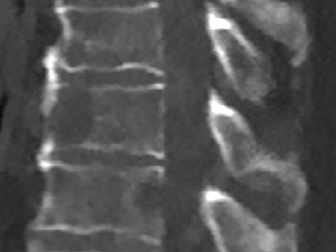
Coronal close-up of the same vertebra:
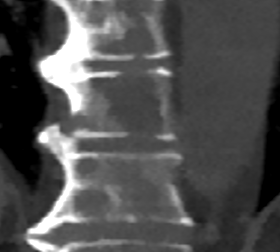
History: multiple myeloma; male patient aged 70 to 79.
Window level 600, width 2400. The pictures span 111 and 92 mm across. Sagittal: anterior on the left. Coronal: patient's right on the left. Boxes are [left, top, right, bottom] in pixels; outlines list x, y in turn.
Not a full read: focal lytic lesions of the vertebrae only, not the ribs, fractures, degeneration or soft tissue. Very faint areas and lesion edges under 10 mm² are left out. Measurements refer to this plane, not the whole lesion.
Two enlarged CT reformats of a vertebra, sagittal then coronal, virtual monoenergetic reconstruction at 40 keV; unenhanced low-dose dual-energy scan.
Thoracic spine.
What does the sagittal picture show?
- 1.0 x 0.5 cm lytic lesion, outline [75, 12, 82, 13, 83, 17, 88, 19, 97, 30, 92, 30, 87, 35, 75, 28, 72, 24].
- 2.0 x 1.2 cm lytic lesion, at [55, 88, 92, 146].
- 0.5 x 0.3 cm lytic lesion, at [111, 130, 124, 139].
- 0.6 x 0.3 cm lytic lesion, at [55, 170, 63, 186].
- 1.1 x 0.8 cm lytic lesion, at [135, 182, 160, 216].
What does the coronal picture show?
- Partly shown lytic lesion, outline [126, 0, 135, 0, 133, 6, 141, 16, 147, 31, 147, 37, 144, 40, 132, 44, 125, 43, 125, 33, 136, 26, 137, 18, 129, 16, 122, 8].
- 2.8 x 1.8 cm lytic lesion, outline [119, 76, 151, 79, 162, 118, 159, 132, 149, 135, 126, 131, 119, 121, 107, 113, 110, 101, 102, 91, 92, 86, 91, 80].
- 0.8 x 0.6 cm lytic lesion, at [76, 159, 97, 176].
- 1.1 x 0.8 cm lytic lesion, at [77, 190, 109, 213].
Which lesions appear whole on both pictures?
Sagittal [55, 88, 92, 146] matches coronal [91, 76, 162, 135]; AP 12 mm, transverse 24 mm, craniocaudal 20 mm.